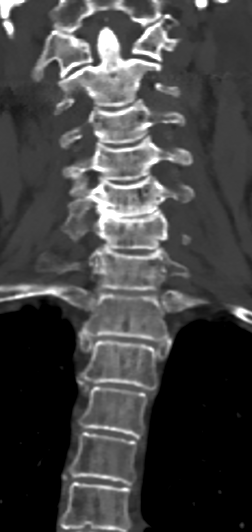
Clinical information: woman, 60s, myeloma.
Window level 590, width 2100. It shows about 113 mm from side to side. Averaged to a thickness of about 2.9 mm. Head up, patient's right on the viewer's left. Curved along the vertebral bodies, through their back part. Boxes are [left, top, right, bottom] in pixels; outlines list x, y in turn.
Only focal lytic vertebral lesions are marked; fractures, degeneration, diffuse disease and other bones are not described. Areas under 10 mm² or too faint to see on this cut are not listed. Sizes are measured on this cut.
Coronal reconstruction of a spine CT, monoenergetic 40 keV image; low-dose, no contrast.
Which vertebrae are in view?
Levels shown: C1 to T5.
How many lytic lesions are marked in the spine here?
Five osteolytic lesions.
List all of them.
- Osteolytic lesion, 4 mm, at [137, 111, 142, 120].
- Osteolytic lesion, 8 mm, at [87, 360, 101, 376].
- Osteolytic lesion, 5 mm, at [132, 349, 138, 358].
- Osteolytic lesion, 15 mm, at [74, 440, 92, 470].
- Osteolytic lesion, 10 mm, seen as 2 separate areas, of which the first was measured, [72, 498, 85, 519] and [74, 488, 86, 497].